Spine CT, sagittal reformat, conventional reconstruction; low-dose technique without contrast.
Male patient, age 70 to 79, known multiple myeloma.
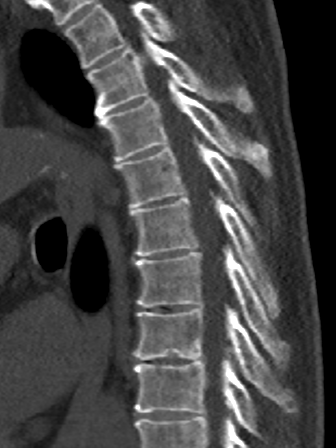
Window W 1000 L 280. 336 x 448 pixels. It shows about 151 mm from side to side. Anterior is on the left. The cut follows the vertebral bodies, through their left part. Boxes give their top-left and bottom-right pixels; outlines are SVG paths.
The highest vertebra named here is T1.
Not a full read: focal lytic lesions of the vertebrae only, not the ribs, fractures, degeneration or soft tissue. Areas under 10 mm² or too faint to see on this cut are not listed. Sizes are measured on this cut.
Vertebrae in view: T1 to T10.
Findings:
[{"label": "osteolytic lesion", "size": "partly visible", "location": "x1=52 y1=0 x2=67 y2=11"}]